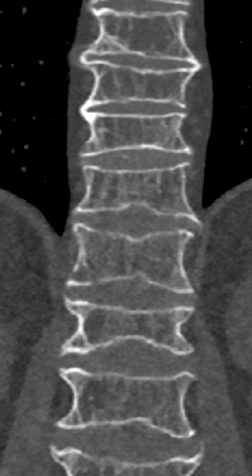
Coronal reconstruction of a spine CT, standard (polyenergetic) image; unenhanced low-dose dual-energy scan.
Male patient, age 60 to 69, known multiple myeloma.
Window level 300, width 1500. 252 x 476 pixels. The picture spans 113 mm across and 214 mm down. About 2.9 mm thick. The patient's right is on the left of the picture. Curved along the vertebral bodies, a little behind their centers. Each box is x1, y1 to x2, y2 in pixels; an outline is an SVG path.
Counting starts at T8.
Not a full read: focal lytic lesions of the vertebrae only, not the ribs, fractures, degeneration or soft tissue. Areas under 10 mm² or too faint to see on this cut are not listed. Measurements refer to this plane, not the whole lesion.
The image shows T8 to L3.
Spine lesions on this image:
25 mm focal osteolytic lesion, seen as 3 separate areas, of which the first was measured, outline M155 17H162L164 19L162 28L164 30L169 28L173 32V35L165 36L168 41L163 50H157L154 47L131 48L127 41L118 34L121 19L127 20V27L131 31L134 19H153Z, x1=107 y1=16 x2=116 y2=33 and x1=169 y1=49 x2=177 y2=54. 19 mm focal osteolytic lesion, seen as 3 separate areas, of which the first was measured, x1=146 y1=74 x2=183 y2=96, x1=117 y1=71 x2=134 y2=95 and x1=101 y1=71 x2=116 y2=96. Focal osteolytic lesion, 17 mm, seen as 3 separate areas, of which the first was measured, outline M105 118H110L115 126L118 125L119 120L130 121L127 128H124L121 133H113L114 136L119 138L113 145L102 144L107 131L105 128Z, x1=135 y1=120 x2=140 y2=137 and x1=124 y1=132 x2=130 y2=140. Focal osteolytic lesion, 19 mm, seen as 3 separate areas, of which the first was measured, outline M175 170H177L179 174V186L170 187L168 191L172 195L165 198L158 207L155 206L156 203L154 198L161 193V184L163 182L161 175L165 172L172 174Z, x1=89 y1=172 x2=104 y2=205 and x1=105 y1=176 x2=117 y2=204. Focal osteolytic lesion, 21 mm, outline M105 247L108 249L101 255L106 260V267L102 270L101 276L98 277L97 280H76L73 273L80 267L87 265L85 260L87 255H96L99 251H104Z. Focal osteolytic lesion, 15 mm, at x1=85 y1=311 x2=104 y2=342. 13 mm focal osteolytic lesion, seen as 2 separate areas, of which the first was measured, x1=154 y1=315 x2=173 y2=341 and x1=135 y1=316 x2=152 y2=335. Focal osteolytic lesion, 22 mm, at x1=79 y1=377 x2=114 y2=420. Focal osteolytic lesion, 23 mm, seen as 2 separate areas, of which the first was measured, x1=168 y1=382 x2=179 y2=432 and x1=151 y1=387 x2=157 y2=404. Partly visible focal osteolytic lesion, seen as 3 separate areas, x1=76 y1=463 x2=99 y2=475, x1=168 y1=465 x2=177 y2=475 and x1=105 y1=466 x2=112 y2=475.
Total: ten focal osteolytic lesions.